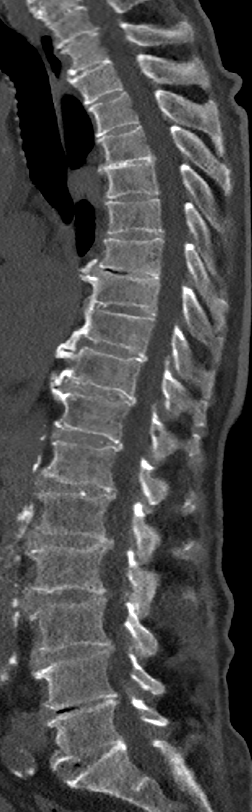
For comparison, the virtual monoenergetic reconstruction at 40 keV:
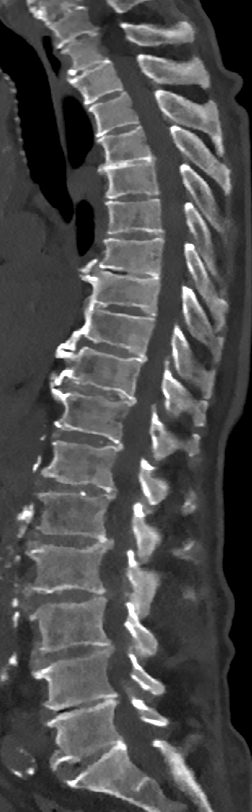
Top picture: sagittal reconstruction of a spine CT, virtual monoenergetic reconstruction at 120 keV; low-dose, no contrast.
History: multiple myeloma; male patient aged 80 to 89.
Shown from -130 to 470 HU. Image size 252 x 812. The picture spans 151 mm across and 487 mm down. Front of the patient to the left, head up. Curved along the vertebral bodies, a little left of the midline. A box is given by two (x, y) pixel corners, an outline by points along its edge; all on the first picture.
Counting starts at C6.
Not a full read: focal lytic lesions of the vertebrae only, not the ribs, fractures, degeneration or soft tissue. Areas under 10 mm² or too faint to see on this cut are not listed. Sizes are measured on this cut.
The image shows C6 to L5.
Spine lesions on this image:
[{"label": "focal lytic lesion", "size": "8 x 6 mm", "location": "(84, 363)-(95, 372)"},
{"label": "focal lytic lesion", "size": "10 x 5 mm", "location": "(69, 399)-(81, 410)"}]